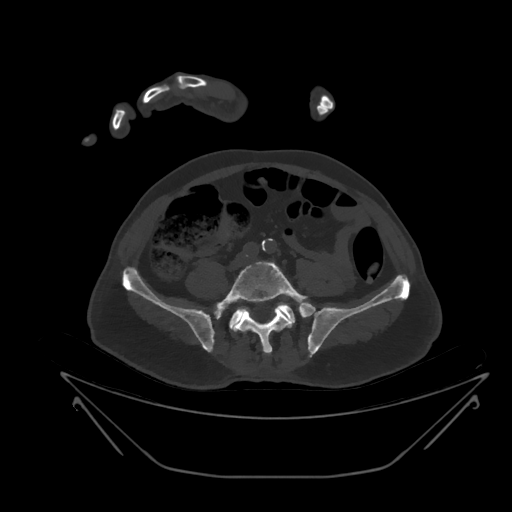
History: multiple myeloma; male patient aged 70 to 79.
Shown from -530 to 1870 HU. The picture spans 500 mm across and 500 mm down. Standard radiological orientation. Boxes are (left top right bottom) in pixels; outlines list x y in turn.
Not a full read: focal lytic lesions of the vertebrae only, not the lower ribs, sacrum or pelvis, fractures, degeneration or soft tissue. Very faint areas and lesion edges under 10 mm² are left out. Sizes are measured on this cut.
CT, axial slice, full field of view, 40 keV virtual monoenergetic image; low-dose, no contrast.
The slice lies in the lumbar spine.
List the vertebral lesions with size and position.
No lytic lesion was outlined on this cut.